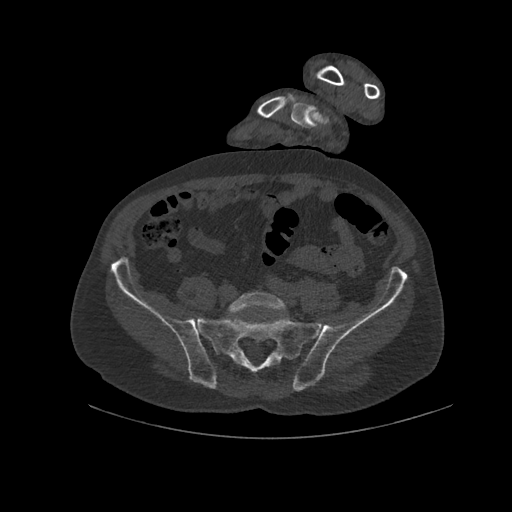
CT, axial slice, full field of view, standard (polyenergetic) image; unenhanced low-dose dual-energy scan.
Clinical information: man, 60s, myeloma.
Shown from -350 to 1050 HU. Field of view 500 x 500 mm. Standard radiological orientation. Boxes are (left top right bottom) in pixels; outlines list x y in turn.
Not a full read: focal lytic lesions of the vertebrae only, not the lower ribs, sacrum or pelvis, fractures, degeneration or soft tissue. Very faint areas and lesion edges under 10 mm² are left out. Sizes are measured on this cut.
The slice lies in the lumbar spine.
Level: L5.
Spine lesions on this image:
No lytic lesion was outlined on this cut.